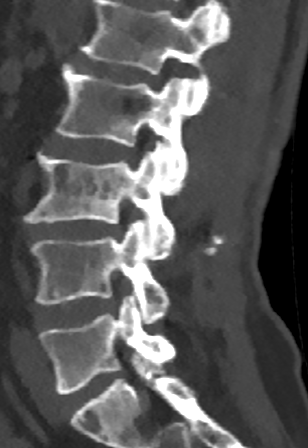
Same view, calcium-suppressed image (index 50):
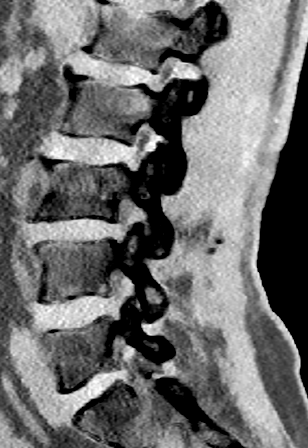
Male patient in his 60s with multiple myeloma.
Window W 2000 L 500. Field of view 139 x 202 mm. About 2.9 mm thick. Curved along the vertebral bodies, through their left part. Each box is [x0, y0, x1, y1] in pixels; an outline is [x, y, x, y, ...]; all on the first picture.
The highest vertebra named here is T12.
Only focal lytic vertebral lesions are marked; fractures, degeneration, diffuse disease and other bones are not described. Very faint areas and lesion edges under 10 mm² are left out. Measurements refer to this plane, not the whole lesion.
Top picture: sagittal CT reformat of the spine, monoenergetic 40 keV image; low-dose technique without contrast.
The image shows T12 to L5.
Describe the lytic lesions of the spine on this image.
- Focal lytic lesion, 9 x 6 mm, at [123, 97, 135, 114].
- Focal lytic lesion, 13 x 7 mm, at [54, 164, 68, 192].